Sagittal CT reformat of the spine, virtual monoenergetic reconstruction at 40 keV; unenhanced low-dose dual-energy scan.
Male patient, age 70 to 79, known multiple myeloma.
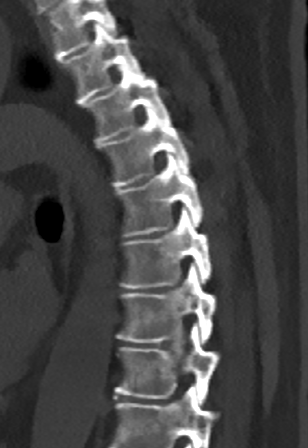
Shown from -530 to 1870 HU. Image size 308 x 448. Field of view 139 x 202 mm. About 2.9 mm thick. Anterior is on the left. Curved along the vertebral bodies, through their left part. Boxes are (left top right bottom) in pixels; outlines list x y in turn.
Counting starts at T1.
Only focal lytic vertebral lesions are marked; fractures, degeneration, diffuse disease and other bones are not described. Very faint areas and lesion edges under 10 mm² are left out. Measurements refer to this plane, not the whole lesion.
Levels shown: T1 to T10.
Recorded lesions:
No lytic lesion was outlined on this cut.